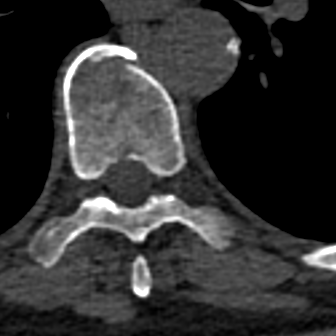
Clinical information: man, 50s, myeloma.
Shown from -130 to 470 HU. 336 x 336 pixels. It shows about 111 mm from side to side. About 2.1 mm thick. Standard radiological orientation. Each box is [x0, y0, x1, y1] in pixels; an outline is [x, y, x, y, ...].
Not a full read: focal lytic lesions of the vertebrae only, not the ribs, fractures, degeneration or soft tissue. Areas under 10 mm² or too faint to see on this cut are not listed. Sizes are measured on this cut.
Spine CT, axial close-up, standard (polyenergetic) image; unenhanced low-dose dual-energy scan.
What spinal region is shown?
The slice lies in the thoracic spine.
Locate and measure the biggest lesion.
- Focal lytic lesion, 24 x 17 mm, outline [111, 56, 127, 60, 125, 79, 132, 83, 132, 92, 125, 97, 122, 105, 118, 98, 113, 98, 108, 103, 94, 101, 78, 111, 69, 96, 78, 67, 85, 60, 97, 62].